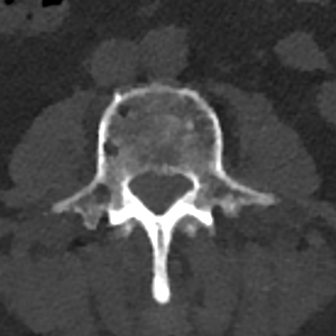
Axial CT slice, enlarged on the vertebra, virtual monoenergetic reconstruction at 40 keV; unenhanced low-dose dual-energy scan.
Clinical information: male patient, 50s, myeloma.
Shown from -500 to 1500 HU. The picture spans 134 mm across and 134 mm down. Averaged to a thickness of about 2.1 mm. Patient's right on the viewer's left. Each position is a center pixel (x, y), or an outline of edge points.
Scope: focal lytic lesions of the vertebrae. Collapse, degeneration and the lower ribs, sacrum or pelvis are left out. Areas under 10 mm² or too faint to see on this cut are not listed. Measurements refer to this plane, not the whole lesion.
The slice lies in the lumbar spine.
This is L4.
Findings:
[{"label": "lytic lesion", "size": "7 x 5 mm", "location": "center (110, 147)"},
{"label": "lytic lesion", "size": "6 x 4 mm", "location": "center (124, 110)"},
{"label": "lytic lesion", "size": "9 x 6 mm", "location": "center (164, 156)"},
{"label": "lytic lesion", "size": "22 x 8 mm", "location": "outline (185, 98) (190, 98) (200, 111) (196, 116) (198, 120) (203, 117) (210, 121) (206, 127) (210, 130) (213, 137) (209, 148) (199, 140) (201, 135) (194, 130) (194, 118) (190, 114) (180, 116) (177, 113) (178, 102) (182, 102)"}]